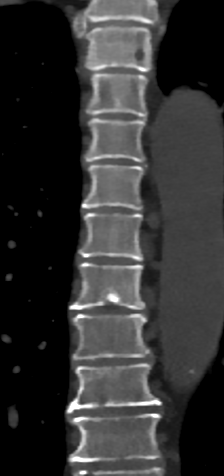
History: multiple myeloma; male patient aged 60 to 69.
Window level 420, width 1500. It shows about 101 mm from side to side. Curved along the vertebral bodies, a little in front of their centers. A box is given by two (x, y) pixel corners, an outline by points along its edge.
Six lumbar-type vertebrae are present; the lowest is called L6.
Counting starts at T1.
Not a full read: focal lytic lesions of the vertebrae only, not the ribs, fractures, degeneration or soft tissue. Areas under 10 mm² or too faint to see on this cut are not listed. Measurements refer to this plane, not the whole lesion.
Coronal reconstruction of a spine CT, virtual monoenergetic reconstruction at 40 keV; low-dose technique without contrast.
Vertebrae in view: T1 to T11.
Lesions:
Osteolytic lesion, 6 by 4 mm, at (135, 47)-(144, 59).
Osteolytic lesion, 8 by 5 mm, at (99, 82)-(110, 99).